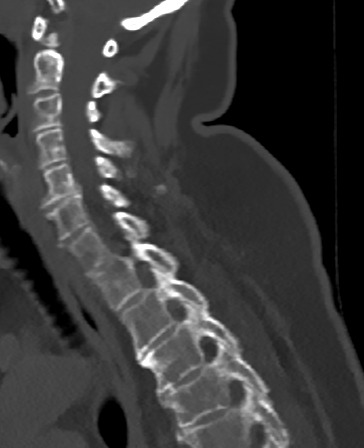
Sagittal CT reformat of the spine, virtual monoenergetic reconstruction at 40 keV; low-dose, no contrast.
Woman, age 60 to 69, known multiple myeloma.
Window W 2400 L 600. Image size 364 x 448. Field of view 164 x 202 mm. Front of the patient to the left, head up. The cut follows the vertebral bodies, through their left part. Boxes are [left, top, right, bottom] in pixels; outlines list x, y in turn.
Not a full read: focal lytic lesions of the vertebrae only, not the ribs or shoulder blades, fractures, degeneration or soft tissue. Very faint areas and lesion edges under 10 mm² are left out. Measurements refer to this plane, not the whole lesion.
The image shows C1 to T6.
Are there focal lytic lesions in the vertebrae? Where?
Lytic lesion, 5 mm, at [39, 102, 48, 108]. 9 mm lytic lesion, at [60, 210, 70, 228]. Lytic lesion, 5 mm, at [85, 253, 92, 264]. 7 mm lytic lesion, at [113, 261, 126, 271]. 20 mm lytic lesion, outline [201, 380, 207, 380, 213, 386, 214, 395, 205, 388, 200, 397, 202, 409, 193, 413, 192, 417, 189, 419, 186, 419, 186, 413, 180, 403, 180, 393, 190, 394, 197, 382].
Total: five lytic lesions. Largest: 20 mm.